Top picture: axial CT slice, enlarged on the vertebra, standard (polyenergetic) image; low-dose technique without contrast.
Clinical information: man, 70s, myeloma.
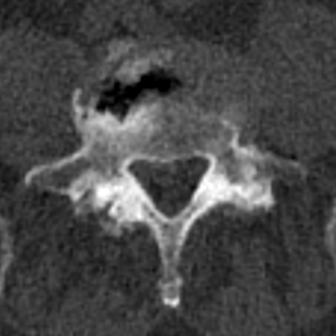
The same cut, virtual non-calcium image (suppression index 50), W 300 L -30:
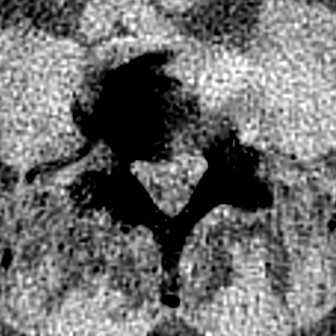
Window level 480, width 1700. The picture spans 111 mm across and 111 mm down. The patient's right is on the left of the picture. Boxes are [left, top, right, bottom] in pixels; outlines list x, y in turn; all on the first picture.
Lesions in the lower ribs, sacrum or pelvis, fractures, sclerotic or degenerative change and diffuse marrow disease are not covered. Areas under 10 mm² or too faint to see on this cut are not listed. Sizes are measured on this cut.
The slice lies in the lumbar spine.
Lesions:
No focal lytic lesion is marked on this image.